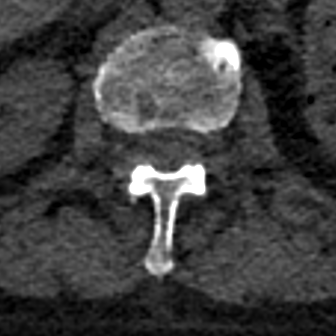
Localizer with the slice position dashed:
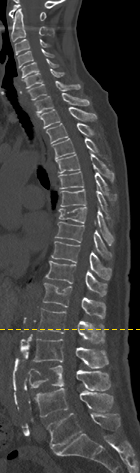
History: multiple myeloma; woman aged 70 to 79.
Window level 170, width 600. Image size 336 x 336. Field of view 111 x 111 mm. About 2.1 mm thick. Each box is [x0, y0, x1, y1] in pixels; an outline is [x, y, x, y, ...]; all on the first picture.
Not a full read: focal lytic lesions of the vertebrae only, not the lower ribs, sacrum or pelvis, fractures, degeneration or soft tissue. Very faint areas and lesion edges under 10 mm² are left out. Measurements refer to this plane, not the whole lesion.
Top picture: spine CT, axial close-up, conventional image; low-dose technique without contrast.
Level: L1.
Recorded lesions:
Focal osteolytic lesion, 9 x 5 mm, at [137, 94, 153, 117].
In all, one focal osteolytic lesion on this image.